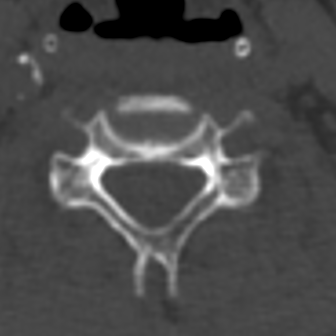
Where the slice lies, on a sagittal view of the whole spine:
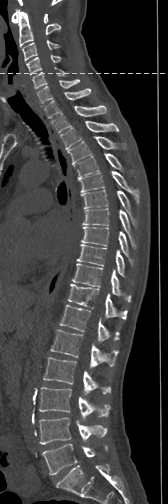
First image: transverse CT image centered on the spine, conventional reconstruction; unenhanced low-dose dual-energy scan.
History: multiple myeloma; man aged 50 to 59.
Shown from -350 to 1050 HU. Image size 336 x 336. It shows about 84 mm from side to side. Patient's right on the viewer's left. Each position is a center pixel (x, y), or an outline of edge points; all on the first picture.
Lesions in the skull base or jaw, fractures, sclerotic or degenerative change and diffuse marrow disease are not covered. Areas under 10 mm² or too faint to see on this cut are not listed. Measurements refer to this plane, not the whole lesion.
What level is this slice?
The slice cuts parts of C4 and C5.
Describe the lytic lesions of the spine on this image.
No lytic lesion is recorded on this cut.